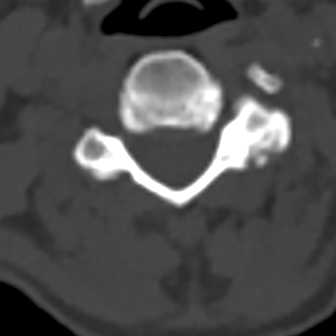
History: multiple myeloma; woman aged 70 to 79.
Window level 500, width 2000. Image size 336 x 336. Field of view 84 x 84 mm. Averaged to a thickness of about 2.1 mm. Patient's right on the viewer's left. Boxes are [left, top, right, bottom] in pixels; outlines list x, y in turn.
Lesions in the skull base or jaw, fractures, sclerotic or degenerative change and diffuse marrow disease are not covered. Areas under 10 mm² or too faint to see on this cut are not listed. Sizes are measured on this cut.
Axial CT of the spine, zoomed in, virtual monoenergetic reconstruction at 40 keV; non-contrast, dual-layer spectral CT.
Region: cervical spine.
Levels in the slice: C4 and C5.
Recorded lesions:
No focal lytic lesion is marked on this image.